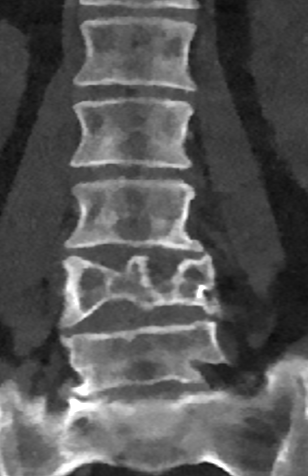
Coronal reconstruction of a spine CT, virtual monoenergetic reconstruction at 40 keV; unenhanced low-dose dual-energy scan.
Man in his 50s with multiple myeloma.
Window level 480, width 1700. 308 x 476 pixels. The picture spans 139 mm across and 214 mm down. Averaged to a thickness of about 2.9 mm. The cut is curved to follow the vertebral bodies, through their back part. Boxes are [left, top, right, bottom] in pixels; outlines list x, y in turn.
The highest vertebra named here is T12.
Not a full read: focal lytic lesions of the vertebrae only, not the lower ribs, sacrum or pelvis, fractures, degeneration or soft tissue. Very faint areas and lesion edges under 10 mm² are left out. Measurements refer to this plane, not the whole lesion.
Vertebrae in view: T12 to L5.
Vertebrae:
T12: [80, 0, 197, 8]
L1: [73, 18, 196, 90]
L2: [71, 99, 191, 167]
L3: [67, 179, 202, 250]
L4: [60, 255, 218, 326]
L5: [61, 321, 225, 394]
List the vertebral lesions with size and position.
| Label | Size on this cut | Position |
|---|---|---|
| focal lytic lesion | 19 mm | seen as 2 separate areas, of which the first was measured, outline [134, 267, 136, 267, 139, 272, 140, 285, 150, 294, 151, 300, 141, 299, 126, 290, 112, 289, 116, 285, 114, 281, 128, 278] and [80, 270, 102, 307] |
| focal lytic lesion | 8 mm | [179, 284, 196, 296] |
| focal lytic lesion | 10 mm | [184, 269, 204, 280] |
| focal lytic lesion | 9 mm | [134, 362, 154, 378] |